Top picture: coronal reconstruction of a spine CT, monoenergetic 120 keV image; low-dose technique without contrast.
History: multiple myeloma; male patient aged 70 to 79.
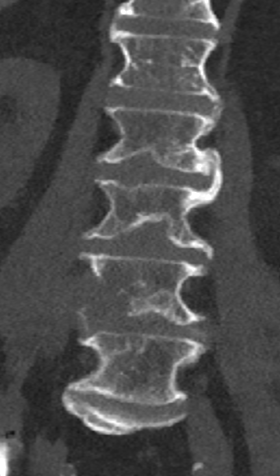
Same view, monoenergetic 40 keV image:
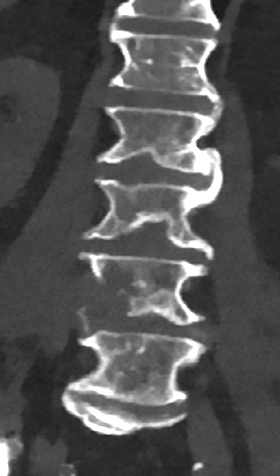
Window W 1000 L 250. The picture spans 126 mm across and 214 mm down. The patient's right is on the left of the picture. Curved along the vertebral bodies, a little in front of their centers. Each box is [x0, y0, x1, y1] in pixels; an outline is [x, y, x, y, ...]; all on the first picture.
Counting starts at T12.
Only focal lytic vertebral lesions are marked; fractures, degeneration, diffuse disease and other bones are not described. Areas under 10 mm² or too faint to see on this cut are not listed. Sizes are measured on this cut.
Levels shown: T12 to L5.
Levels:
T12: [116, 0, 219, 28]
L1: [110, 26, 217, 100]
L2: [97, 106, 220, 175]
L3: [84, 180, 217, 257]
L4: [80, 254, 207, 324]
L5: [69, 331, 204, 404]
Spine lesions on this image:
12 mm lytic lesion, at [116, 196, 139, 220].
24 mm lytic lesion, in 2 parts (size of the first), outline [109, 260, 116, 262, 124, 272, 130, 270, 133, 273, 133, 280, 130, 284, 140, 296, 129, 298, 128, 310, 109, 309, 101, 290, 101, 285, 105, 281, 103, 271] and [151, 264, 176, 289].